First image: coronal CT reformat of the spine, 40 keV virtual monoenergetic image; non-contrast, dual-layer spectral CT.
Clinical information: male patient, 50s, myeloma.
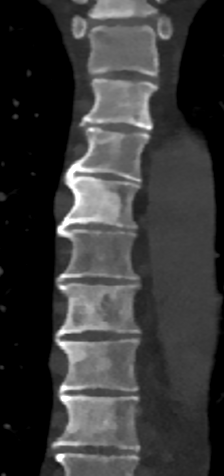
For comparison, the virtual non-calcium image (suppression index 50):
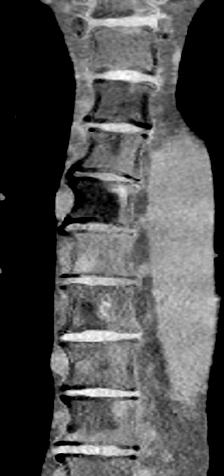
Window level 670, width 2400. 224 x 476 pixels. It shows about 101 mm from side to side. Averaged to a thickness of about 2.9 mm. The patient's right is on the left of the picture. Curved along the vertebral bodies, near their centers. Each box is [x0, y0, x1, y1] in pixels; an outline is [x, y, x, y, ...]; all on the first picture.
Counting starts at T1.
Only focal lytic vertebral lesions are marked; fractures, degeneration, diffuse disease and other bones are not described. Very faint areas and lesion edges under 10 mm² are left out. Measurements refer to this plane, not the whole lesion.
Levels shown: T1 to T10.
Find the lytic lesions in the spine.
| Finding | Size | Location |
|---|---|---|
| focal osteolytic lesion | 10 mm | [76, 252, 94, 271] |
| focal osteolytic lesion | 5 mm | [73, 314, 82, 324] |
| focal osteolytic lesion | 6 mm | [116, 406, 124, 418] |